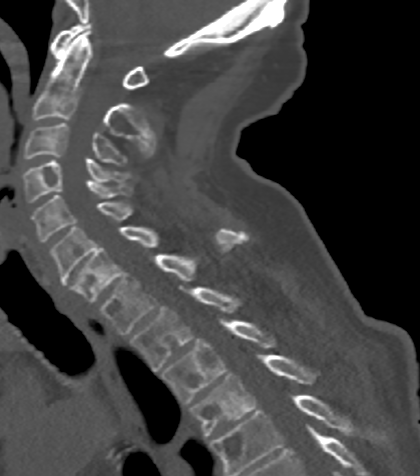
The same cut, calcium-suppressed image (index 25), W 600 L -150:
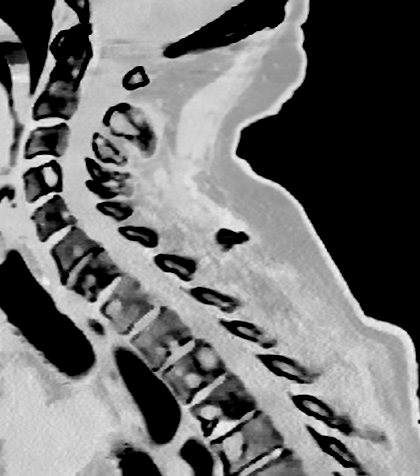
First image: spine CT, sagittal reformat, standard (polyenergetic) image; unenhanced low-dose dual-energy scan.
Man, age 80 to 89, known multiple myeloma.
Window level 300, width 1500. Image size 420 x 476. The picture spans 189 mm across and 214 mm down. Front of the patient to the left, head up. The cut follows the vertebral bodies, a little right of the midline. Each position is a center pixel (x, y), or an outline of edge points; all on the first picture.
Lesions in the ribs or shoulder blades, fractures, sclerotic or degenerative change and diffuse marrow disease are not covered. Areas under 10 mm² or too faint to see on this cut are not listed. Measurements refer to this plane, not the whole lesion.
Levels shown: C1 to T6.
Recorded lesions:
Lytic lesion, 9 x 5 mm, at center (124, 124). Lytic lesion, 10 x 6 mm, at center (50, 176); attenuation near 60 HU. Lytic lesion, 5 x 5 mm, at center (78, 251). 8 x 4 mm lytic lesion, at center (89, 284). Lytic lesion, 8 x 5 mm, at center (113, 306). 5 x 4 mm lytic lesion, at center (145, 340). 5 x 4 mm lytic lesion, at center (160, 350). 6 x 6 mm lytic lesion, at center (192, 380). 9 x 7 mm lytic lesion, at center (207, 359); attenuation near 80 HU. 9 x 6 mm lytic lesion, at center (210, 412); attenuation near 20 HU. Lytic lesion, 13 x 8 mm, at center (232, 446); attenuation near -10 HU.
Summary: eleven lytic lesions. Largest: 13 x 8 mm.